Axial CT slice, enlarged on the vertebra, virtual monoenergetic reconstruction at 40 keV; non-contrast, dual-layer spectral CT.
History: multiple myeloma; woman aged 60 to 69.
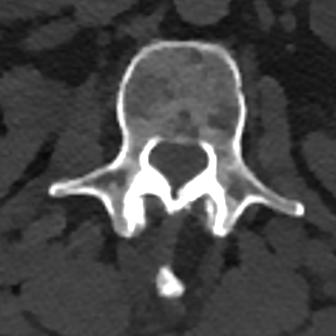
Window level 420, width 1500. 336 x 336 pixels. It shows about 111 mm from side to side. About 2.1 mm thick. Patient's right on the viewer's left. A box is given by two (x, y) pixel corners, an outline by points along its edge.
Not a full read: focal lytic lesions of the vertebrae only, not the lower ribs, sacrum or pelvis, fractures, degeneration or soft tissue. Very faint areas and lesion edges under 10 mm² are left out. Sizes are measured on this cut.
The slice lies in the lumbar spine.
Vertebra: (49, 41)-(303, 236).
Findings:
Focal lytic lesion, 0.6 x 0.4 cm, at (186, 50)-(201, 63). 0.7 x 0.4 cm focal lytic lesion, at (208, 115)-(229, 128).
Summary: two focal lytic lesions. The largest measures 0.7 x 0.4 cm.